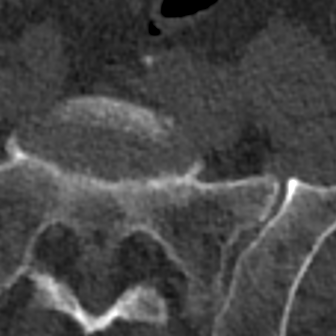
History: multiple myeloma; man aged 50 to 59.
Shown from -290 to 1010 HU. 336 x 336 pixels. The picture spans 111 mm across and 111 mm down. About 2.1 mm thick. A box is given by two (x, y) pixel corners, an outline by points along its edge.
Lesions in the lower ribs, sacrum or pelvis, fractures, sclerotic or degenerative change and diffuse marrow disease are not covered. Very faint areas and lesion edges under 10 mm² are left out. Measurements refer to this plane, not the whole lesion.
Axial CT slice, enlarged on the vertebra, standard (polyenergetic) image; low-dose technique without contrast.
Region: lumbar spine.
Level: L5.
Lesions:
No focal lytic lesion is marked on this image.